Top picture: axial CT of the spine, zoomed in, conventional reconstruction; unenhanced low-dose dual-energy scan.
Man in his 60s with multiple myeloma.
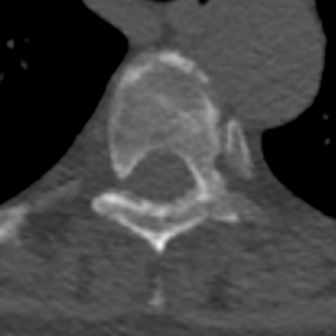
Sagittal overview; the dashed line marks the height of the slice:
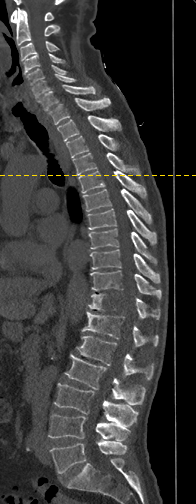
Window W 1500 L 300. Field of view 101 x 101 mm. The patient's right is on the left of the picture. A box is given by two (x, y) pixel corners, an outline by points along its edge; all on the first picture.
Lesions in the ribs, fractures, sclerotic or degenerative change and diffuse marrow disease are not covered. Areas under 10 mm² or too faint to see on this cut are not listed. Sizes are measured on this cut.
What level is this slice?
Level: T5.
Vertebra: (91, 67)-(249, 251).
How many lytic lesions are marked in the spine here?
No lytic lesion was outlined on this cut.